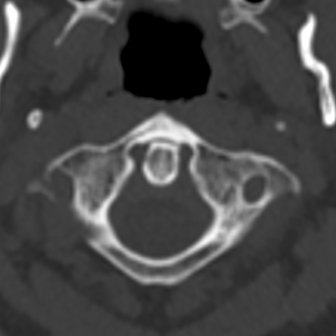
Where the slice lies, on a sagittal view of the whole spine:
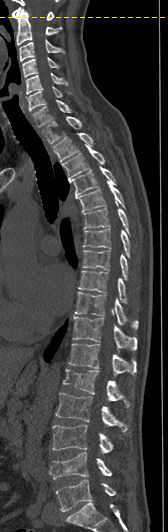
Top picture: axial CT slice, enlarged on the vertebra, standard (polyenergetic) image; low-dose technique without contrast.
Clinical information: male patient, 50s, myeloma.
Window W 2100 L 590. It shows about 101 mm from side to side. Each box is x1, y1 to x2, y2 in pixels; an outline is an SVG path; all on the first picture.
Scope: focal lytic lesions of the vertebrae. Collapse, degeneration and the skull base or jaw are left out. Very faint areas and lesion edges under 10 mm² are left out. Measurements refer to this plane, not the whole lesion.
The slice cuts parts of C1 and C2.
The vertebra's cross-section is at x1=30 y1=112 x2=300 y2=284.
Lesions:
No focal lytic lesion is marked on this image.